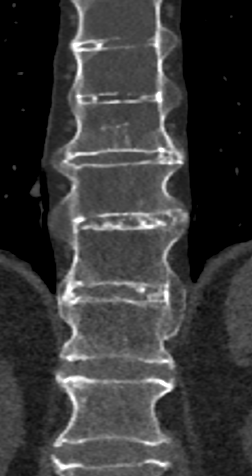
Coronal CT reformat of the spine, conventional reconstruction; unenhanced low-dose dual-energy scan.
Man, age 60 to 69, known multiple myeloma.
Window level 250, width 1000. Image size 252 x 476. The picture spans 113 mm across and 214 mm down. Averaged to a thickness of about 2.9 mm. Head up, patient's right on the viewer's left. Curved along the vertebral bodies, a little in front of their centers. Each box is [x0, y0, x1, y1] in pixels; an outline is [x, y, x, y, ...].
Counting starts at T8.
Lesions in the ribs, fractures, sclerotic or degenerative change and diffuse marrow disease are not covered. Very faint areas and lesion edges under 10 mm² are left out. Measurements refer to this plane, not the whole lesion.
Levels shown: T8 to L3.
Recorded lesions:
| Label | Size on this cut | Position |
|---|---|---|
| focal osteolytic lesion | partly shown, about 20 HU inside | outline [94, 0, 152, 0, 153, 34, 133, 41, 120, 36, 94, 38, 84, 27, 86, 12] |
| focal osteolytic lesion | 35 x 22 mm, about 20 HU inside | outline [136, 46, 154, 49, 152, 93, 93, 92, 88, 88, 84, 64, 89, 59, 97, 52] |
| focal osteolytic lesion | 35 x 20 mm, about 20 HU inside | outline [139, 102, 152, 102, 157, 105, 159, 124, 146, 132, 134, 146, 129, 137, 128, 119, 119, 123, 115, 123, 112, 119, 111, 123, 103, 123, 96, 133, 89, 127, 84, 129, 83, 123, 88, 119, 91, 107] |
| focal osteolytic lesion | 44 x 21 mm, about 30 HU inside | outline [139, 165, 167, 167, 157, 176, 159, 189, 153, 194, 157, 198, 156, 208, 148, 211, 80, 211, 79, 170] |
| focal osteolytic lesion | 41 x 23 mm, about 20 HU inside | outline [82, 230, 95, 233, 137, 231, 150, 236, 160, 232, 159, 255, 150, 258, 152, 265, 159, 268, 159, 275, 146, 281, 139, 275, 136, 280, 111, 278, 108, 274, 102, 278, 98, 270, 80, 257] |
| focal osteolytic lesion | 38 x 22 mm, about 40 HU inside | outline [99, 302, 113, 305, 122, 302, 144, 309, 160, 306, 159, 315, 152, 323, 152, 343, 148, 352, 143, 352, 137, 344, 130, 347, 125, 336, 120, 338, 120, 350, 108, 347, 104, 332, 101, 343, 90, 334, 87, 335, 90, 342, 86, 343, 86, 337, 80, 330, 82, 315, 78, 311, 88, 303] |